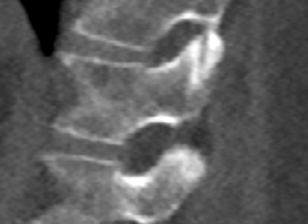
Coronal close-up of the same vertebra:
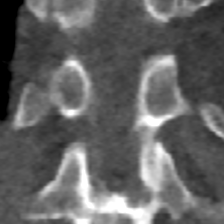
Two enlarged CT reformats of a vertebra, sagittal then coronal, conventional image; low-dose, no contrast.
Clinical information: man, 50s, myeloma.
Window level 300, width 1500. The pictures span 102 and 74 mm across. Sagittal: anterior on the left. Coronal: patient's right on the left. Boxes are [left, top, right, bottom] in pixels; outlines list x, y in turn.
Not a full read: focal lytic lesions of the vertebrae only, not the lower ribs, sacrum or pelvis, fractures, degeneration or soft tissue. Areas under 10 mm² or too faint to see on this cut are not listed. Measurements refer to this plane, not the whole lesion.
The pictures show the thoracic and lumbar spine.
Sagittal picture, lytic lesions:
| Label | Size on this cut | Position |
|---|---|---|
| focal lytic lesion | 0.7 x 0.5 cm | [94, 66, 108, 87] |
| focal lytic lesion | 0.9 x 0.7 cm | [159, 90, 186, 110] |
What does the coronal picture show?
| Label | Size on this cut | Position |
|---|---|---|
| focal lytic lesion | 0.7 x 0.4 cm | [62, 88, 79, 101] |
| focal lytic lesion | 0.7 x 0.5 cm | [151, 87, 170, 105] |
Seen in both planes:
Sagittal [159, 90, 186, 110] matches coronal [151, 87, 170, 105]; AP 9 mm, transverse 6 mm, craniocaudal 7 mm.